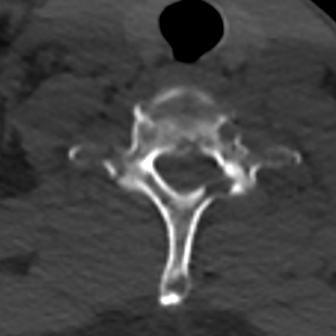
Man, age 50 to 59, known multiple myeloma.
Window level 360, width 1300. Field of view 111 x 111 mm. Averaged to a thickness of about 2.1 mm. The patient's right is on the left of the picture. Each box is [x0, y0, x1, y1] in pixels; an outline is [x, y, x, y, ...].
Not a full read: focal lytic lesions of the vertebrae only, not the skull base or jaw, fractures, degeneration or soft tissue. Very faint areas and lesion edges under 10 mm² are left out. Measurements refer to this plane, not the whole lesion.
Axial CT of the spine, zoomed in, standard (polyenergetic) image; unenhanced low-dose dual-energy scan.
Cervical spine.
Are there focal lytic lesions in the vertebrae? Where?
9 by 5 mm lytic lesion, at [179, 139, 203, 156]. Lytic lesion, 6 by 5 mm, at [220, 124, 234, 141].
Total: two lytic lesions. The largest measures 9 by 5 mm.